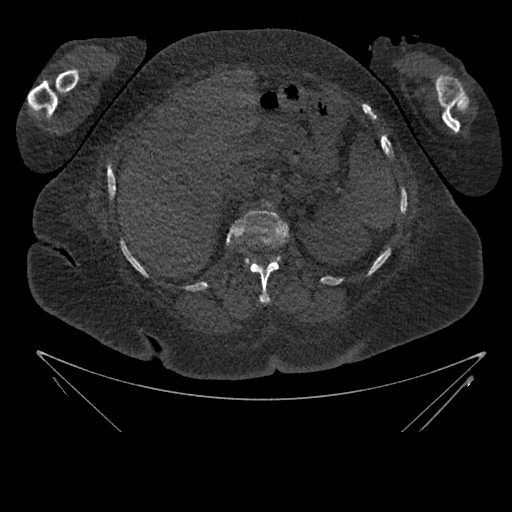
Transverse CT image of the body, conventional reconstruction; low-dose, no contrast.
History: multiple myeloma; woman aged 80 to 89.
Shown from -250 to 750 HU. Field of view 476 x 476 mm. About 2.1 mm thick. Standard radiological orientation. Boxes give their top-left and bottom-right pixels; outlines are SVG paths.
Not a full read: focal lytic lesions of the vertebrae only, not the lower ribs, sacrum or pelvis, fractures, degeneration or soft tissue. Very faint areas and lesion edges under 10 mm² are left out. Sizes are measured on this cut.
The slice lies in the lumbar spine.
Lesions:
No lytic lesion is recorded on this cut.